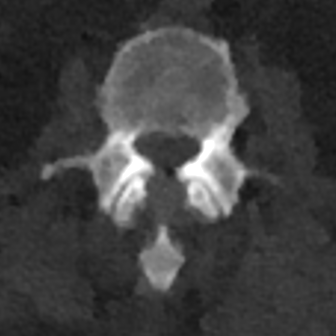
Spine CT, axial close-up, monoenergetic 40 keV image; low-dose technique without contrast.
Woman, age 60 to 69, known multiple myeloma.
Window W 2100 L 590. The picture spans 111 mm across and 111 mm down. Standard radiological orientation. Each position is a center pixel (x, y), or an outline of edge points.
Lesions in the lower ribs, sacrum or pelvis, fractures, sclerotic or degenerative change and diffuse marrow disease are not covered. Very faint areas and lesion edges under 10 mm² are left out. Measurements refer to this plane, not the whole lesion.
Region: lumbar spine.
Recorded lesions:
No lytic lesion is recorded on this cut.